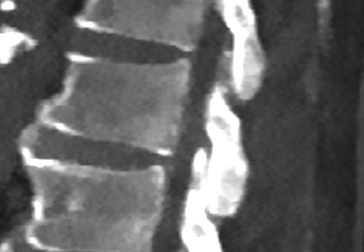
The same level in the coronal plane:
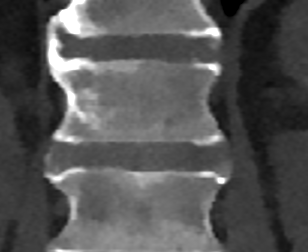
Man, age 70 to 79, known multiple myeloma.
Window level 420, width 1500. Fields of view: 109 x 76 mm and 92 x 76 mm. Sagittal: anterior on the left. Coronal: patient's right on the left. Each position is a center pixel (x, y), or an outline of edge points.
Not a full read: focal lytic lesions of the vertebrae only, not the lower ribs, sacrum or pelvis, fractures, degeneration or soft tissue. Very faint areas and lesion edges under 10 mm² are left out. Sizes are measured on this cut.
Sagittal and coronal CT close-ups of one vertebra, monoenergetic 40 keV image; low-dose, no contrast.
Thoracic and lumbar spine.
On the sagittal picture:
No focal lytic lesion is marked on this image.
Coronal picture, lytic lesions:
No focal lytic lesion is marked on this image.